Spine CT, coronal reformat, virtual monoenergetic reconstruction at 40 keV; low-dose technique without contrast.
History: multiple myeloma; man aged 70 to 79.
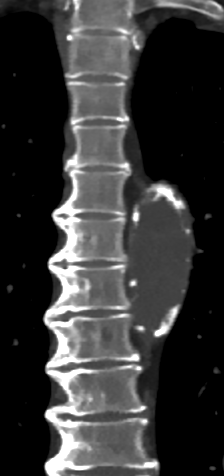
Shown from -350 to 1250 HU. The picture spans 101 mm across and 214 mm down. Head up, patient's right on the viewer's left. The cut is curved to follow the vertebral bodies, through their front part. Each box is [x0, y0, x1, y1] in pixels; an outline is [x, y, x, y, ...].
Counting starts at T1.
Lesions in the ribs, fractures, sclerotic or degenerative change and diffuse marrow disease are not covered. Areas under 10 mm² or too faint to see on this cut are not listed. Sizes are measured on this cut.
Vertebrae in view: T1 to T10.
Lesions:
| Label | Size on this cut | Position |
|---|---|---|
| focal osteolytic lesion | 0.7 x 0.5 cm | [101, 327, 112, 341] |